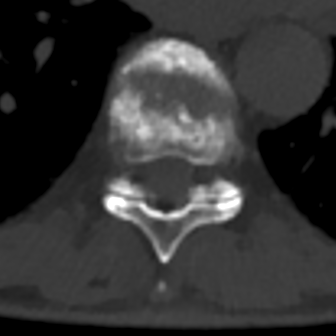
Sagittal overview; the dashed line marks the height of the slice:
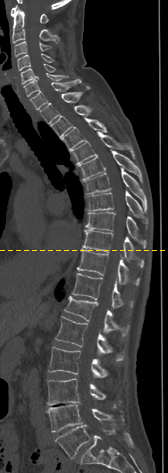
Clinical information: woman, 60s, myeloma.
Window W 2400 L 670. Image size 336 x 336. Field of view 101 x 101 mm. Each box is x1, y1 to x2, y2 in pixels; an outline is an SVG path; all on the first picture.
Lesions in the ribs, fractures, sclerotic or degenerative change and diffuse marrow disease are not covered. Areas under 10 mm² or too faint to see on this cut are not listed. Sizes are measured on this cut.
First image: axial CT of the spine, zoomed in, virtual monoenergetic reconstruction at 40 keV; unenhanced low-dose dual-energy scan.
The slice cuts parts of T9 and T10.
Vertebra: x1=104 y1=100 x2=240 y2=262.
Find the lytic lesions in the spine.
- 5 by 4 mm osteolytic lesion, at x1=114 y1=139 x2=126 y2=154.